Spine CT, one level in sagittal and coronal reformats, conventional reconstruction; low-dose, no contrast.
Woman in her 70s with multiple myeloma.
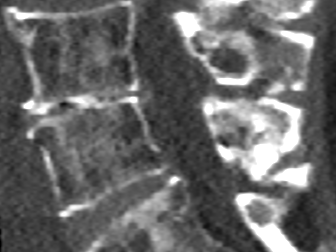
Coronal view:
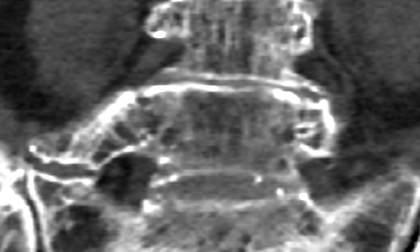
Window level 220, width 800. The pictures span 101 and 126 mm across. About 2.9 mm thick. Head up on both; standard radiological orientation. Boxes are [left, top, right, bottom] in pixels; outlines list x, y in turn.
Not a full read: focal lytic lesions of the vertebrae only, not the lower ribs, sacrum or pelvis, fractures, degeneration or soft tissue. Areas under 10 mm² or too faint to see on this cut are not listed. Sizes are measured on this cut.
Lumbar spine.
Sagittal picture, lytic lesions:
Osteolytic lesion, 2.4 x 0.9 cm, seen as 4 separate areas, of which the first was measured, [27, 19, 59, 94], [109, 24, 127, 47], [67, 43, 89, 64] and [114, 59, 130, 81]. Osteolytic lesion, 1.0 x 0.7 cm, at [213, 49, 244, 72]. 1.0 x 0.5 cm osteolytic lesion, seen as 2 separate areas, of which the first was measured, [57, 168, 75, 199] and [37, 127, 52, 141]. 1.1 x 0.6 cm osteolytic lesion, at [121, 105, 140, 141].
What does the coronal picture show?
Osteolytic lesion, 0.8 x 0.6 cm, at [229, 44, 250, 69]. Osteolytic lesion, 1.9 x 1.1 cm, at [187, 94, 240, 134].
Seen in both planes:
The lesion at [121, 105, 140, 141] (sagittal) is the one at [187, 94, 240, 134] (coronal): 6 mm front to back, 16 mm side to side, 12 mm tall.